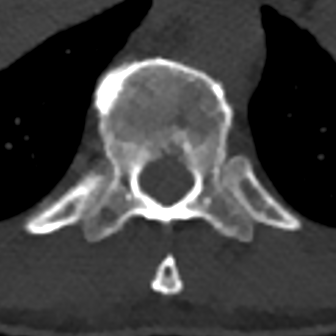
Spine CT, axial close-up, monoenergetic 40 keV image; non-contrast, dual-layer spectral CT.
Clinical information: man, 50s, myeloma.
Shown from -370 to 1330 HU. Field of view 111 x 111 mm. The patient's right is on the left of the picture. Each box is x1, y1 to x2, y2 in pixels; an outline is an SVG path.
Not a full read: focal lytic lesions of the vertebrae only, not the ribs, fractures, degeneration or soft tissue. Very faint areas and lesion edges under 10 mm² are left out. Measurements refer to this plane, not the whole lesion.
Thoracic spine.
Levels in the slice: T10 and T11.
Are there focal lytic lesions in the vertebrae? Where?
[{"label": "focal osteolytic lesion", "size": "5 mm", "location": "x1=177 y1=115 x2=186 y2=127"}]